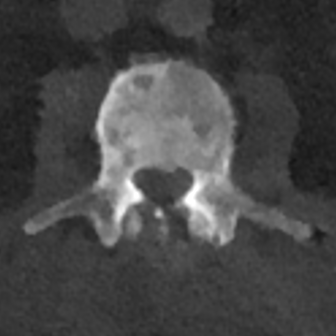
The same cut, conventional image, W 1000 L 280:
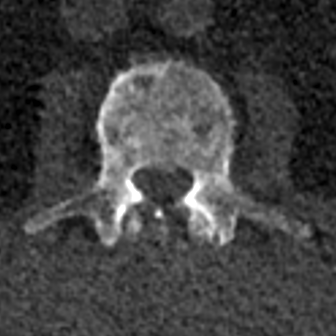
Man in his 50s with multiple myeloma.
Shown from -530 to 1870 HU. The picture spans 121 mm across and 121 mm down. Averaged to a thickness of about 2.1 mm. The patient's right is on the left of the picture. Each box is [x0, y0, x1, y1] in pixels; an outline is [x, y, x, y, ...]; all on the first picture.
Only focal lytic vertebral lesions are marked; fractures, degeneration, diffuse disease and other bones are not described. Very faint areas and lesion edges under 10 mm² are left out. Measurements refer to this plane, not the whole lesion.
First image: spine CT, axial close-up, virtual monoenergetic reconstruction at 40 keV; non-contrast, dual-layer spectral CT.
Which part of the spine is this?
Region: lumbar spine.
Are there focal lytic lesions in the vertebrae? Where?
Osteolytic lesion, 7 by 6 mm, at [134, 75, 152, 90].